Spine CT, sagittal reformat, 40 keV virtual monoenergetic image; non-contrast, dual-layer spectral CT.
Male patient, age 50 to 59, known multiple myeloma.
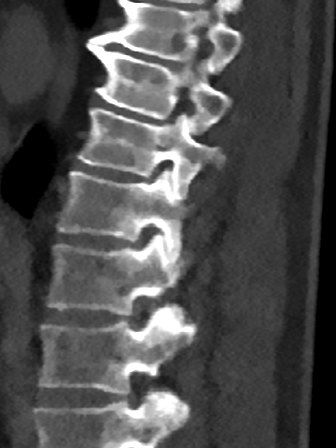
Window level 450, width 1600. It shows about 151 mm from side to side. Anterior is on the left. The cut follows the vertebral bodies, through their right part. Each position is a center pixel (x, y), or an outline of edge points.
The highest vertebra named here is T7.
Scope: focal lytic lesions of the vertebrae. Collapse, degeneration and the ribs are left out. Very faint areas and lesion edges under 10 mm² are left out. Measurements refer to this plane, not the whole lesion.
Vertebrae in view: T7 to L2.
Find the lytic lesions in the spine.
10 x 7 mm osteolytic lesion, at center (178, 42).
6 x 4 mm osteolytic lesion, at center (122, 291).
8 x 6 mm osteolytic lesion, at center (62, 341).